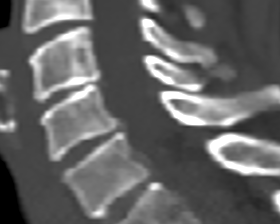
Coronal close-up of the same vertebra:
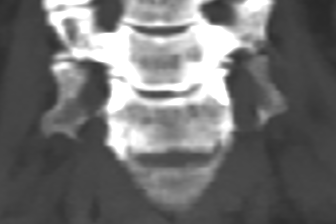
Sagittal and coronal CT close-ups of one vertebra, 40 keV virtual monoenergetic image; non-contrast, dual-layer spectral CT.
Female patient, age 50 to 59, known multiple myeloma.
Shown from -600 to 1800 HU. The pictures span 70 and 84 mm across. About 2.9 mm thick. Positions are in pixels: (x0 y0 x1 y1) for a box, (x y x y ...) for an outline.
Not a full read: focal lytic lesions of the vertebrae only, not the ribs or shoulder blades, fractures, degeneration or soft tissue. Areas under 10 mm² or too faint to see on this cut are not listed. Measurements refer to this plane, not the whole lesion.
The pictures show the cervical and thoracic spine.
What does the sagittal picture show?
No lytic lesion is recorded on this cut.
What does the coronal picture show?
No lytic lesion was outlined on this cut.